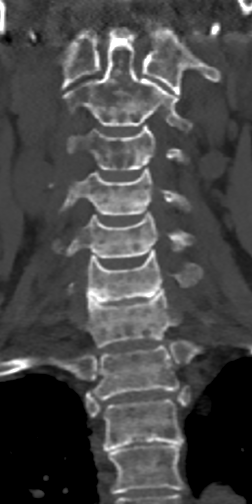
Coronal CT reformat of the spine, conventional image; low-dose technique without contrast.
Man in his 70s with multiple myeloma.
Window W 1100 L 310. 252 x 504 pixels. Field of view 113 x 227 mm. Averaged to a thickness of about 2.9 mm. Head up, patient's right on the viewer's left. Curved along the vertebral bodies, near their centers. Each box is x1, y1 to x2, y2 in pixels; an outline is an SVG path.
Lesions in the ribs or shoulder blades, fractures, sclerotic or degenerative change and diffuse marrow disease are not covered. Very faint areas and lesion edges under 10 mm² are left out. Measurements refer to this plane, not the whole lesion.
Vertebrae in view: C1 to T4.
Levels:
C1: x1=62 y1=29 x2=220 y2=94
C2: x1=63 y1=38 x2=191 y2=126
C3: x1=69 y1=126 x2=187 y2=170
C4: x1=64 y1=170 x2=189 y2=215
C5: x1=55 y1=213 x2=193 y2=257
C6: x1=69 y1=251 x2=202 y2=302
C7: x1=85 y1=291 x2=176 y2=347
T1: x1=95 y1=346 x2=178 y2=399
T2: x1=103 y1=399 x2=183 y2=449
T3: x1=109 y1=445 x2=183 y2=492
T4: x1=114 y1=494 x2=181 y2=503
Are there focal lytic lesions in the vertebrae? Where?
Focal osteolytic lesion, 4 mm, at x1=77 y1=91 x2=85 y2=99. 23 mm focal osteolytic lesion, outline M125 66L126 69L124 73L129 80V84L138 83L145 86L148 89V97H141L139 90L129 92L119 87L111 92L117 99L108 105L105 98L99 93V87L102 86L106 88L116 85L118 83L117 76L123 73Z. Focal osteolytic lesion, 20 mm, outline M95 138H99L105 142H122L124 144L122 149L124 152L133 157L131 163L128 164L127 160L124 159L122 165L117 167L110 159L117 153L110 148L107 149V159H102L103 155L93 147Z. 5 mm focal osteolytic lesion, at x1=166 y1=428 x2=176 y2=437. Focal osteolytic lesion, 7 mm, at x1=158 y1=453 x2=172 y2=465.
In all, five focal osteolytic lesions on this image. The largest measures 23 mm.